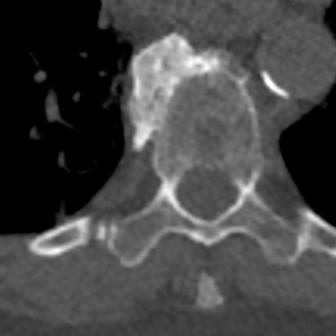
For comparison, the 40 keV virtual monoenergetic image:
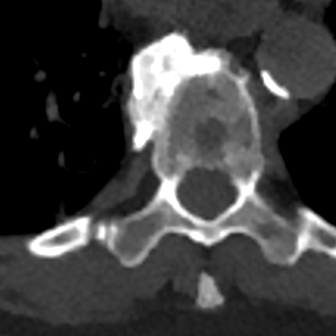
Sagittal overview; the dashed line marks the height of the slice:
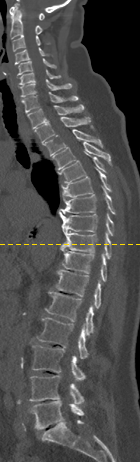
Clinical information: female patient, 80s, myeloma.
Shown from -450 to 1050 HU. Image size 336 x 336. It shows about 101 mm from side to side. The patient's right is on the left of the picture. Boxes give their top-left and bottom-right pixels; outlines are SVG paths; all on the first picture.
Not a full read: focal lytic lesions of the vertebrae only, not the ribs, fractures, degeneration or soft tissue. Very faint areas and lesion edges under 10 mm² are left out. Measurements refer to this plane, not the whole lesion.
Top picture: spine CT, axial close-up, standard (polyenergetic) image; non-contrast, dual-layer spectral CT.
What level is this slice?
The slice cuts parts of T9 and T10.
The vertebra's cross-section is at x1=108 y1=33 x2=303 y2=266.
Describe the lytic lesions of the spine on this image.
10 mm osteolytic lesion, at x1=195 y1=117 x2=225 y2=151; about 50 HU inside.